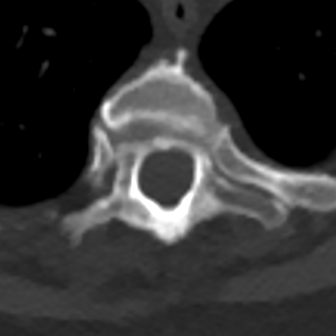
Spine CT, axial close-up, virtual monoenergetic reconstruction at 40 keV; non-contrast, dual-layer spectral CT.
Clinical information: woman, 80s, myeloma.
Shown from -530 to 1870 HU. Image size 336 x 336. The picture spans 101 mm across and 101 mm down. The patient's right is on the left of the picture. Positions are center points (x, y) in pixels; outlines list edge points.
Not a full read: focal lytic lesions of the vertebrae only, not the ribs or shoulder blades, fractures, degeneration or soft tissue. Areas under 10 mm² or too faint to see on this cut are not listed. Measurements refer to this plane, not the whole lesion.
Region: thoracic spine.
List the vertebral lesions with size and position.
No lytic lesion is recorded on this cut.